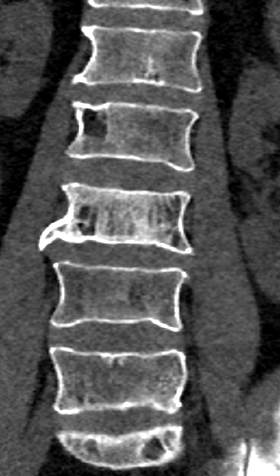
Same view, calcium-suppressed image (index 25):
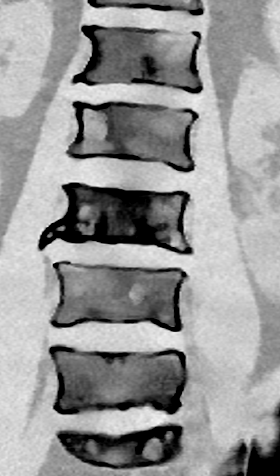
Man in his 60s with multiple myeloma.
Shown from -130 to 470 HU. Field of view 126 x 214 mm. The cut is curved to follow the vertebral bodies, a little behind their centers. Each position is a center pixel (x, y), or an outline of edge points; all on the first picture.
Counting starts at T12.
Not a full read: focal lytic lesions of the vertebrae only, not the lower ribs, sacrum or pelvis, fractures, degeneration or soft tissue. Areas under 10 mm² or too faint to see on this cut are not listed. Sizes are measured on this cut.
Top picture: spine CT, coronal reformat, standard (polyenergetic) image; unenhanced low-dose dual-energy scan.
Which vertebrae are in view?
The image shows T12 to L5.
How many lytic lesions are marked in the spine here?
Three focal osteolytic lesions.
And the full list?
Focal osteolytic lesion, 15 x 11 mm, at center (95, 124); attenuation near -40 HU.
Focal osteolytic lesion, 14 x 8 mm, at center (87, 220); attenuation near 0 HU.
Focal osteolytic lesion, 7 x 4 mm, at center (175, 239).